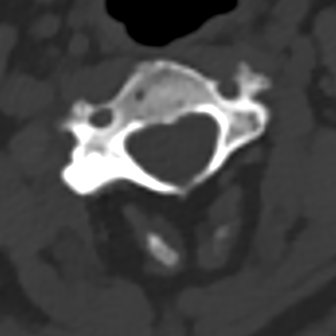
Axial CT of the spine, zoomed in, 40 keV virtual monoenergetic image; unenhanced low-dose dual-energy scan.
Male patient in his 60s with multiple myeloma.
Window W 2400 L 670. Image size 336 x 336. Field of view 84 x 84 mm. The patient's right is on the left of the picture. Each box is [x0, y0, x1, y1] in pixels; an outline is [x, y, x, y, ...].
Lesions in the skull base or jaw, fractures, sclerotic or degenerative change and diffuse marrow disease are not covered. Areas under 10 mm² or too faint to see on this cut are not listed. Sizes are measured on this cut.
Region: cervical spine.
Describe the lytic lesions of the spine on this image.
No lytic lesion is recorded on this cut.